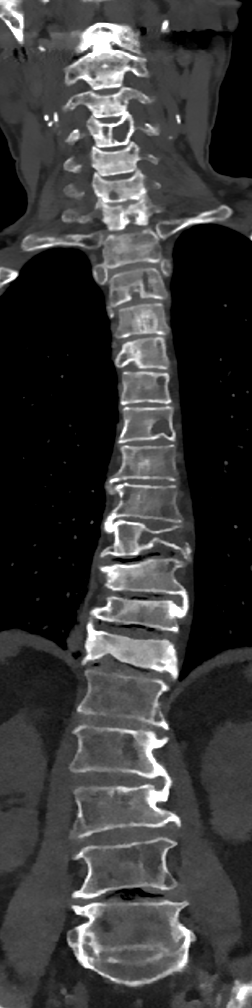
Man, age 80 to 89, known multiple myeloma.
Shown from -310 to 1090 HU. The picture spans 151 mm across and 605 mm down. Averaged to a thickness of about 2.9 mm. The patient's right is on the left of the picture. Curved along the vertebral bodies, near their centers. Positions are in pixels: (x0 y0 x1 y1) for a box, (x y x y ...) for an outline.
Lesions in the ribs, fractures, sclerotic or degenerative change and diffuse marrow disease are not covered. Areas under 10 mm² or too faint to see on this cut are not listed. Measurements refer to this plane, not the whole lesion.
Coronal CT reformat of the spine, 40 keV virtual monoenergetic image; low-dose, no contrast.
Vertebrae in view: C1 to L5.
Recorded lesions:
[{"label": "osteolytic lesion", "size": "17 by 12 mm", "location": "(103 121 129 141)"},
{"label": "osteolytic lesion", "size": "6 by 5 mm", "location": "(109 191 118 198)"},
{"label": "osteolytic lesion", "size": "7 by 6 mm", "location": "(94 208 103 219)"},
{"label": "osteolytic lesion", "size": "5 by 4 mm", "location": "(128 215 134 221)"},
{"label": "osteolytic lesion", "size": "5 by 2 mm", "location": "(113 291 116 299)"},
{"label": "osteolytic lesion", "size": "13 by 5 mm", "location": "(143 272 152 291)"},
{"label": "osteolytic lesion", "size": "7 by 4 mm", "location": "(119 354 127 362)"},
{"label": "osteolytic lesion", "size": "10 by 6 mm", "location": "(156 376 165 391)"},
{"label": "osteolytic lesion", "size": "13 by 11 mm", "location": "(151 417 171 435)"},
{"label": "osteolytic lesion", "size": "15 by 6 mm", "location": "(163 450 176 473)"},
{"label": "osteolytic lesion", "size": "9 by 5 mm", "location": "in 2 parts (size of the first), (122 488 130 501) and (117 506 125 512)"},
{"label": "osteolytic lesion", "size": "9 by 7 mm", "location": "(160 505 173 516)"},
{"label": "osteolytic lesion", "size": "28 by 11 mm", "location": "outline (176 529 176 536 184 544 183 547 158 537 153 537 146 543 139 544 138 542 142 531 149 532 152 534 158 534)"},
{"label": "osteolytic lesion", "size": "7 by 4 mm", "location": "(167 562 173 571)"},
{"label": "osteolytic lesion", "size": "9 by 7 mm", "location": "(111 600 123 614)"},
{"label": "osteolytic lesion", "size": "14 by 9 mm", "location": "(122 737 137 759)"},
{"label": "osteolytic lesion", "size": "14 by 4 mm", "location": "(81 802 91 824)"},
{"label": "osteolytic lesion", "size": "16 by 10 mm", "location": "(143 850 160 875)"},
{"label": "osteolytic lesion", "size": "6 by 5 mm", "location": "(164 876 172 885)"},
{"label": "osteolytic lesion", "size": "6 by 5 mm", "location": "(70 931 77 940)"},
{"label": "osteolytic lesion", "size": "9 by 6 mm", "location": "(99 920 111 931)"}]